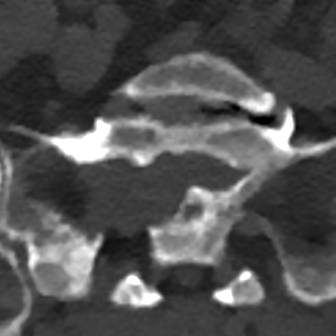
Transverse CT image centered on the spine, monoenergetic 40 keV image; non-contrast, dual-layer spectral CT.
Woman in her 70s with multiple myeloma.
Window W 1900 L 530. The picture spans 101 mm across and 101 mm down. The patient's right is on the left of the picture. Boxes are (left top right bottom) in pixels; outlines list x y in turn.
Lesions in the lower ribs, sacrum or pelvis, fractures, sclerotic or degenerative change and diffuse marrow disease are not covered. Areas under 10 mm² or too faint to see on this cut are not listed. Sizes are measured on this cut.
Lumbar spine.
Level: L5.
Spine lesions on this image:
No lytic lesion is recorded on this cut.